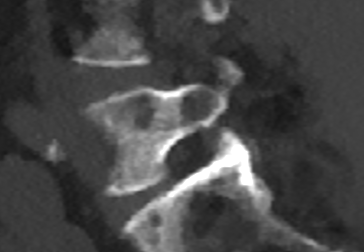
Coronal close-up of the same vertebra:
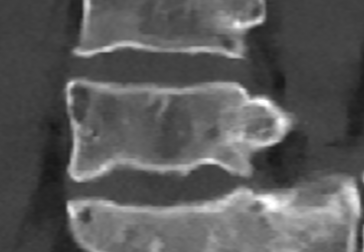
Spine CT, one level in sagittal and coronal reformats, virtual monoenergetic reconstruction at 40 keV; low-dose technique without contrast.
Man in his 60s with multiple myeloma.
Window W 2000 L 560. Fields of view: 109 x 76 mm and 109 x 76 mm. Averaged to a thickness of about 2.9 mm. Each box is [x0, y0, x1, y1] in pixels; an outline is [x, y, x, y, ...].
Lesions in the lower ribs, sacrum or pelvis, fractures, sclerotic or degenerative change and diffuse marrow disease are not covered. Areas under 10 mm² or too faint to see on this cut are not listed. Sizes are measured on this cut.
Lumbar spine.
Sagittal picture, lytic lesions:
10 by 6 mm osteolytic lesion, outline [142, 95, 146, 96, 153, 112, 148, 127, 136, 128, 134, 117, 138, 106, 135, 98].
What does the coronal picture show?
- 10 by 5 mm osteolytic lesion, outline [79, 86, 86, 90, 89, 97, 85, 101, 85, 115, 77, 120, 74, 117, 74, 101, 77, 97, 74, 89].
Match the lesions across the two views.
Sagittal [134, 95, 153, 128] matches coronal [74, 86, 89, 120]; AP 6 mm, transverse 5 mm, craniocaudal 10 mm.